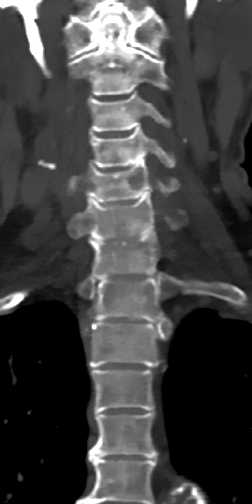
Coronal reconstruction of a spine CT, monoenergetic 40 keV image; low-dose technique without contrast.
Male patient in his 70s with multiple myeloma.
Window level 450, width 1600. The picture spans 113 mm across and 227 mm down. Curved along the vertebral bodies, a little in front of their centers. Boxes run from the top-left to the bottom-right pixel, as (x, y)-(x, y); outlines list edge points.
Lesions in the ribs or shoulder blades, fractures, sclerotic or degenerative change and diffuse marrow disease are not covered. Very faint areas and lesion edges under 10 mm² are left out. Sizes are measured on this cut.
Levels shown: C1 to T5.
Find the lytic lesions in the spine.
0.9 x 0.4 cm focal lytic lesion, at (139, 70)-(157, 79). Focal lytic lesion, 0.8 x 0.7 cm, at (128, 172)-(143, 189). Focal lytic lesion, 0.8 x 0.3 cm, at (138, 465)-(145, 482).
In all, three focal lytic lesions on this image.